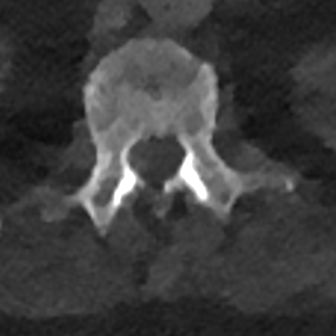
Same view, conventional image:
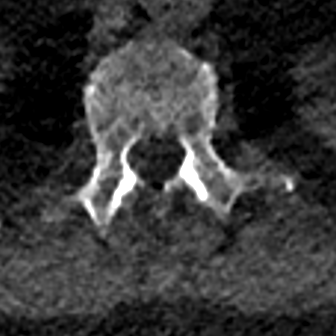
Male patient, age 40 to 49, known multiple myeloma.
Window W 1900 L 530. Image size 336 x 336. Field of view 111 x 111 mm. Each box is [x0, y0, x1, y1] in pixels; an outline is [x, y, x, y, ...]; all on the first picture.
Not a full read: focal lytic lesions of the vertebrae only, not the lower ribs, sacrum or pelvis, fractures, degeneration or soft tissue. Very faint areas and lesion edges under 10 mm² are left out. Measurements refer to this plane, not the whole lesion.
First image: spine CT, axial close-up, 40 keV virtual monoenergetic image; unenhanced low-dose dual-energy scan.
Region: lumbar spine.
Findings:
No focal lytic lesion is marked on this image.